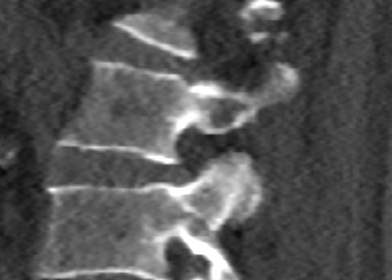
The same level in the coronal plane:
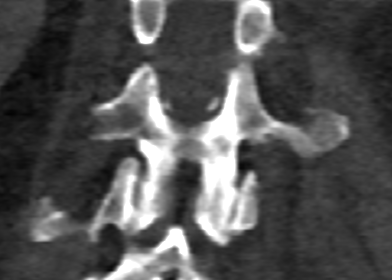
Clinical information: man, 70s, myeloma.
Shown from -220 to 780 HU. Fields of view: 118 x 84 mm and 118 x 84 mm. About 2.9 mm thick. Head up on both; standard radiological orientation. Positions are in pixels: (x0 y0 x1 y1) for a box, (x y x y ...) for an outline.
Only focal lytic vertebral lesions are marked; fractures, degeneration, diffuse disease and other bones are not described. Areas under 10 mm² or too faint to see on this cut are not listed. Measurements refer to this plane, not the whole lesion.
Sagittal and coronal CT close-ups of one vertebra, conventional image; unenhanced low-dose dual-energy scan.
Lumbar spine.
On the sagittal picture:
- 9 by 7 mm focal lytic lesion, at (213 100 238 123).
- 6 by 4 mm focal lytic lesion, at (109 225 127 239).
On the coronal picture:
9 by 7 mm focal lytic lesion, at (111 104 139 128).
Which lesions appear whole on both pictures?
Sagittal (213 100 238 123) matches coronal (111 104 139 128); AP 8 mm, transverse 8 mm, craniocaudal 7 mm.